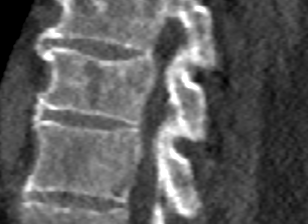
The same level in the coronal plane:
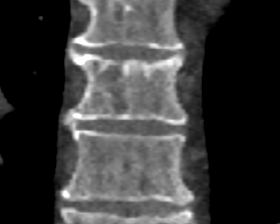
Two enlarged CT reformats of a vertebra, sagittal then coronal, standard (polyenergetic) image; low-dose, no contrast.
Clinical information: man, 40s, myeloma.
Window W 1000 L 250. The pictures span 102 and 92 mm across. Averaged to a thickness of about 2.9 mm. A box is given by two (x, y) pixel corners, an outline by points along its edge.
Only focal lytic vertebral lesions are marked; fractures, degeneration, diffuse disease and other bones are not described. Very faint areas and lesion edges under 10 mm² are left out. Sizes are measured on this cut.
The pictures show the thoracic spine.
The pictures are centered on T9. Also in view: T8, T10 and T11.
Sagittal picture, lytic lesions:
Partly visible focal osteolytic lesion, at (75, 0)-(92, 15). Partly visible focal osteolytic lesion, at (145, 0)-(157, 16). 15 mm focal osteolytic lesion, outline (88, 61) (95, 62) (101, 68) (115, 68) (116, 70) (114, 76) (106, 73) (100, 78) (98, 98) (93, 106) (90, 105) (90, 94) (87, 90) (90, 78) (84, 69). Partly visible focal osteolytic lesion, outline (57, 213) (83, 213) (89, 220) (81, 223) (58, 223) (59, 219) (54, 217).
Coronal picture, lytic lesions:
4 mm focal osteolytic lesion, at (114, 8)-(122, 20). 16 mm focal osteolytic lesion, outline (113, 65) (119, 66) (119, 76) (116, 81) (123, 88) (122, 99) (125, 108) (122, 111) (114, 108) (114, 99) (107, 88) (109, 84) (103, 82) (103, 73). 6 mm focal osteolytic lesion, at (138, 175)-(149, 191).
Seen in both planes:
The lesion at (84, 61)-(116, 106) (sagittal) is the one at (103, 65)-(125, 111) (coronal): 11 mm front to back, 7 mm side to side, 15 mm tall.